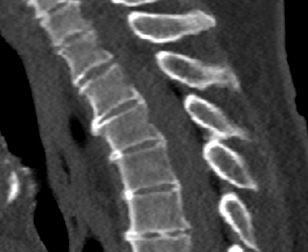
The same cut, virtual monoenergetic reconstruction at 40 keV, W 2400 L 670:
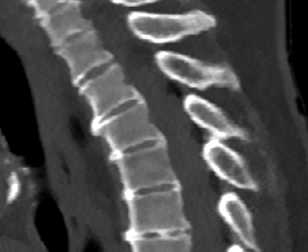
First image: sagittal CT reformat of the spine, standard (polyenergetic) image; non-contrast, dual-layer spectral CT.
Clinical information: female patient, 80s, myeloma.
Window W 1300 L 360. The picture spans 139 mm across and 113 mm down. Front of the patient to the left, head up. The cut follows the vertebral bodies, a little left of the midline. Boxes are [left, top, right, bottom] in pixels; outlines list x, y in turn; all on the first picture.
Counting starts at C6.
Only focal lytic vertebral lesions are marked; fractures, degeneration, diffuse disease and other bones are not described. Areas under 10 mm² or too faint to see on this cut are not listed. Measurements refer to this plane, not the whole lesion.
Vertebrae in view: C6 to T6.
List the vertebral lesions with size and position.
No lytic lesion is recorded on this cut.